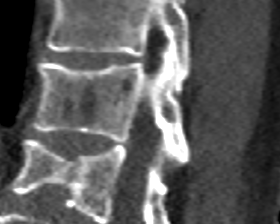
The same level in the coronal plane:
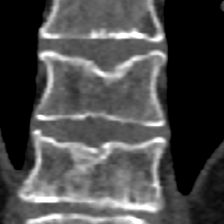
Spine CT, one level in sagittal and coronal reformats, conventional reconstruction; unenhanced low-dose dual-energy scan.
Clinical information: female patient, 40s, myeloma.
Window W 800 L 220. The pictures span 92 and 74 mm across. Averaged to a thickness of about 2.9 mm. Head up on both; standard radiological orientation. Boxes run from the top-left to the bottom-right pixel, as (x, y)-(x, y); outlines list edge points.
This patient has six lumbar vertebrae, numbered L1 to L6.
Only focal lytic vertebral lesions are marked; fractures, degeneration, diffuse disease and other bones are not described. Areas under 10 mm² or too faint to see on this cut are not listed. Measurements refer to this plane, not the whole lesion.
Thoracic and lumbar spine.
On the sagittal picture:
6 mm lytic lesion, at (64, 99)-(72, 115). 12 mm lytic lesion, at (79, 83)-(95, 120); about 20 HU inside.
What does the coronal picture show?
8 mm lytic lesion, at (142, 13)-(156, 36). Lytic lesion, 12 mm, at (65, 70)-(80, 107); about 20 HU inside.
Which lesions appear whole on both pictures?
Sagittal (79, 83)-(95, 120) matches coronal (65, 70)-(80, 107); AP 5 mm, transverse 5 mm, craniocaudal 12 mm.